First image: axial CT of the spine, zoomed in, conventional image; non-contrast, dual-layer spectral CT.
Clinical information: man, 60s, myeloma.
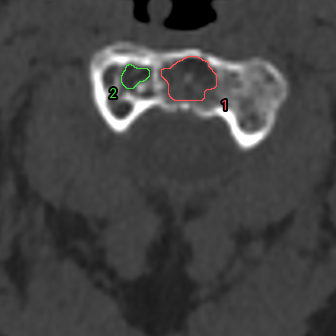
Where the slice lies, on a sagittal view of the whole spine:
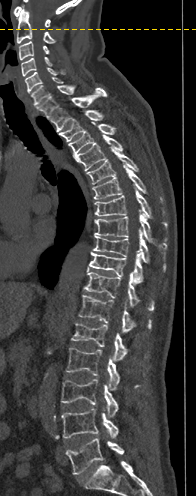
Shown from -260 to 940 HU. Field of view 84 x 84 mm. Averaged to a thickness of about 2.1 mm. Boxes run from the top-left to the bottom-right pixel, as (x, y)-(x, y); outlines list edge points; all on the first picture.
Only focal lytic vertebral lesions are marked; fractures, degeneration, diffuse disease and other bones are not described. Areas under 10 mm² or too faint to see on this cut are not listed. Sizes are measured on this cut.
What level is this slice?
The slice passes through C2.
C2 lies at (91, 42)-(289, 150).
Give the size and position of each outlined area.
1. 14 by 11 mm focal lytic lesion, at (162, 57)-(215, 99).
2. 7 by 5 mm focal lytic lesion, at (122, 65)-(148, 87).